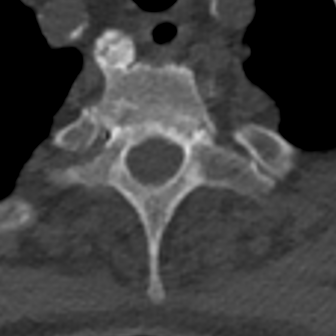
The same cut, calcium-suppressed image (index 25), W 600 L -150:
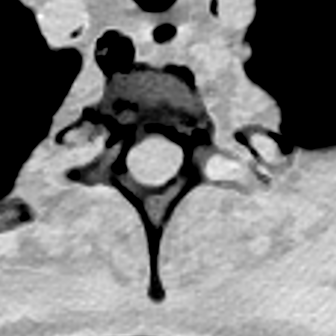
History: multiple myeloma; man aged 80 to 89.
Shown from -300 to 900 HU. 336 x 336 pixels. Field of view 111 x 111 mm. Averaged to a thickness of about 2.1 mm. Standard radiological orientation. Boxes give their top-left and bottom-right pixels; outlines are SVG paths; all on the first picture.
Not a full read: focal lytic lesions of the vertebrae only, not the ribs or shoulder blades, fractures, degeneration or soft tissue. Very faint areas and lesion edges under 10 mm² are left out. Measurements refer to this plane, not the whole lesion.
Top picture: axial CT of the spine, zoomed in, 80 keV virtual monoenergetic image; low-dose technique without contrast.
The slice lies in the thoracic spine.
The slice cuts parts of T1 and T2.
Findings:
No lytic lesion is recorded on this cut.